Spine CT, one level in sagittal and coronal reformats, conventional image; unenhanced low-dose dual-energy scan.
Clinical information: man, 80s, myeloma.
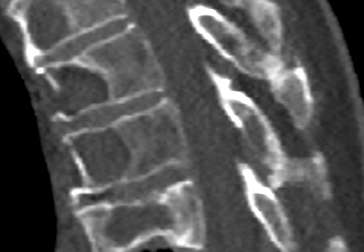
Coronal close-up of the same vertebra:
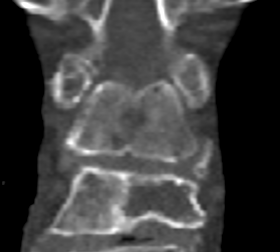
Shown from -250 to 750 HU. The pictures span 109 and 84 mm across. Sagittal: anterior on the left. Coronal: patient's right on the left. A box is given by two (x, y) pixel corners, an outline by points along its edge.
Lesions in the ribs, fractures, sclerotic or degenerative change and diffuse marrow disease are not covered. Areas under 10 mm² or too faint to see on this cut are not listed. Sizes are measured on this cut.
Region: thoracic spine.
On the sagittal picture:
Partly visible lytic lesion, at (30, 0)-(68, 48). 17 x 14 mm lytic lesion, at (56, 66)-(107, 114). Lytic lesion, 8 x 4 mm, at (128, 38)-(146, 63). Lytic lesion, 18 x 14 mm, at (73, 128)-(130, 183). 8 x 6 mm lytic lesion, at (154, 114)-(178, 136). Lytic lesion, 21 x 11 mm, at (105, 204)-(172, 243).
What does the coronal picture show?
Lytic lesion, 8 x 6 mm, at (122, 107)-(145, 125). Lytic lesion, 20 x 11 mm, at (125, 182)-(189, 217).
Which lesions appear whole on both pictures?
The lesion at (154, 114)-(178, 136) (sagittal) is the one at (122, 107)-(145, 125) (coronal): 7 mm front to back, 7 mm side to side, 7 mm tall.
The lesion at (105, 204)-(172, 243) (sagittal) is the one at (125, 182)-(189, 217) (coronal): 20 mm front to back, 19 mm side to side, 12 mm tall.